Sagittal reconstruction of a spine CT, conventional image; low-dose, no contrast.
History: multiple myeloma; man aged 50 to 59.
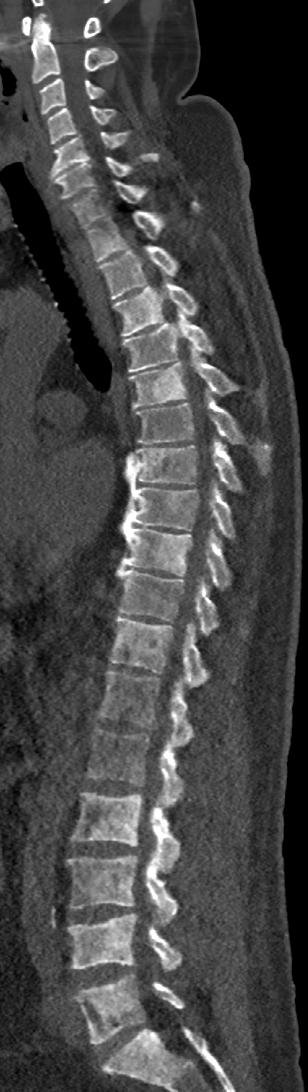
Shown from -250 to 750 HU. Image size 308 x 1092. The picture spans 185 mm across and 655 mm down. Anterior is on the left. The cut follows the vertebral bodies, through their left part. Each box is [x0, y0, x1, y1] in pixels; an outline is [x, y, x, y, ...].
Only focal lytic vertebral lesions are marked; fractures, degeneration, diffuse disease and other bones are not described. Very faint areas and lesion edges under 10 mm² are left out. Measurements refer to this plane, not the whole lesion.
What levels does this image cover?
Vertebrae in view: C1 to L5.
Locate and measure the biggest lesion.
21 mm lytic lesion, at [84, 806, 101, 837].
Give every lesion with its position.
- 9 mm lytic lesion, at [98, 221, 110, 230].
- 8 mm lytic lesion, at [145, 536, 154, 547].
- 4 mm lytic lesion, at [150, 641, 156, 646].
- 9 mm lytic lesion, at [120, 709, 131, 718].
- 21 mm lytic lesion, at [84, 806, 101, 837].
- 17 mm lytic lesion, at [84, 1002, 100, 1025].